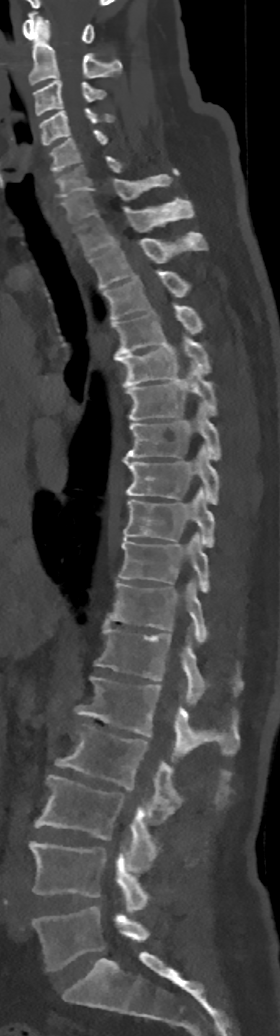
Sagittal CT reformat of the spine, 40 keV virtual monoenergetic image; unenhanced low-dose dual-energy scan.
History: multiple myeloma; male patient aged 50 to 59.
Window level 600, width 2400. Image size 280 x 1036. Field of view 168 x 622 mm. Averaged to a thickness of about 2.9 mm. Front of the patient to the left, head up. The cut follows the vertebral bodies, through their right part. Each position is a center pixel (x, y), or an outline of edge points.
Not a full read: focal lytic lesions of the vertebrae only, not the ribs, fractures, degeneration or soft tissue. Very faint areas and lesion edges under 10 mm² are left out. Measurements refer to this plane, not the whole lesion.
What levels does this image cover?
The image shows C1 to L5.
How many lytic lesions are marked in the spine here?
Four focal lytic lesions.
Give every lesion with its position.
Focal lytic lesion, 8 by 2 mm, at center (48, 130).
Focal lytic lesion, 9 by 7 mm, at center (138, 372).
Focal lytic lesion, 9 by 6 mm, at center (169, 435).
Focal lytic lesion, 13 by 8 mm, at center (163, 516).